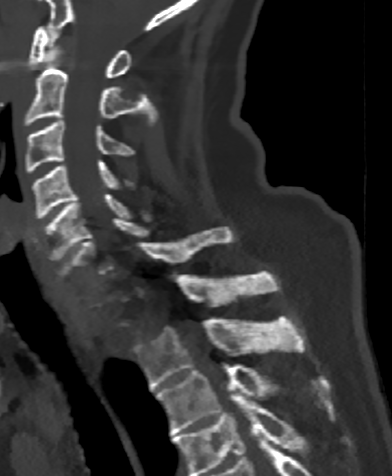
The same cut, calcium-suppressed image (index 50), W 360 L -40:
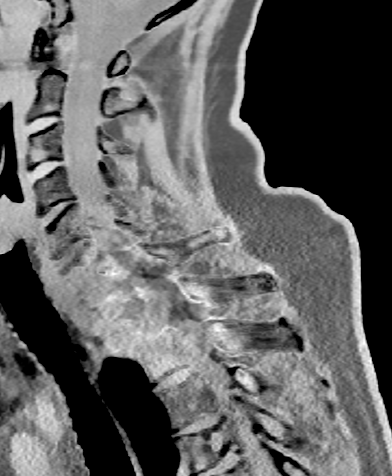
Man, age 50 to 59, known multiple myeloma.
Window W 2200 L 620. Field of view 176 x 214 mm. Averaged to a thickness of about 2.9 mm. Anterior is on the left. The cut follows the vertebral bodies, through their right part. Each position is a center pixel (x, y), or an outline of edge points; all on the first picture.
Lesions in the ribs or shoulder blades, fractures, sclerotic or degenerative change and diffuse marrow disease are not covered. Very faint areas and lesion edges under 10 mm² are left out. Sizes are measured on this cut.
Top picture: sagittal CT reformat of the spine, 40 keV virtual monoenergetic image; unenhanced low-dose dual-energy scan.
Levels shown: C1 to T5.
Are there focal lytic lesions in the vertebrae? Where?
6 by 6 mm osteolytic lesion, at center (38, 154). Osteolytic lesion, 7 by 4 mm, at center (57, 240). 54 by 37 mm osteolytic lesion, in 2 parts (size of the first), outline (97, 251) (112, 254) (119, 266) (152, 282) (152, 289) (170, 300) (168, 324) (156, 338) (144, 343) (140, 331) (129, 332) (133, 337) (129, 351) (138, 363) (112, 354) (71, 313) (79, 300) (68, 297) (67, 274) (73, 267) (85, 266) (82, 257) and center (166, 361). Osteolytic lesion, 5 by 3 mm, at center (191, 405). Osteolytic lesion, 5 by 3 mm, at center (198, 382). 9 by 6 mm osteolytic lesion, in 3 parts (size of the first), center (216, 442), center (200, 462) and center (198, 442).
Summary: six osteolytic lesions. The largest measures 54 by 37 mm.